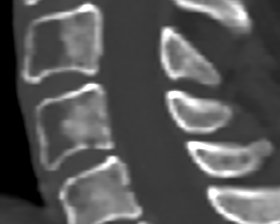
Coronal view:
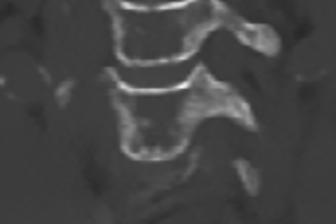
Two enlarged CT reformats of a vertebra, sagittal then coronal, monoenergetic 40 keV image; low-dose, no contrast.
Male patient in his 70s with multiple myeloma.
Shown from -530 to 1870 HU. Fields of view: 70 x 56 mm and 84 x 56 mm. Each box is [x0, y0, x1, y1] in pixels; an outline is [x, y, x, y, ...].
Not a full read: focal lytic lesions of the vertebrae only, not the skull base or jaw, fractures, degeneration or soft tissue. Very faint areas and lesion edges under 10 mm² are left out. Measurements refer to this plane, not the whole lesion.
The pictures show the cervical spine.
Centered on C4. Also in view: C2, C3, C5 and C6.
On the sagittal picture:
- 13 mm lytic lesion, at [33, 22, 63, 70].
- 15 mm lytic lesion, at [44, 103, 71, 161].
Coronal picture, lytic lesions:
- 18 mm lytic lesion, at [120, 9, 189, 59].
- 20 mm lytic lesion, at [131, 91, 186, 150].
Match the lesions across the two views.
Sagittal [33, 22, 63, 70] matches coronal [120, 9, 189, 59]; AP 8 mm, transverse 17 mm, craniocaudal 13 mm.
Sagittal [44, 103, 71, 161] matches coronal [131, 91, 186, 150]; AP 7 mm, transverse 14 mm, craniocaudal 15 mm.